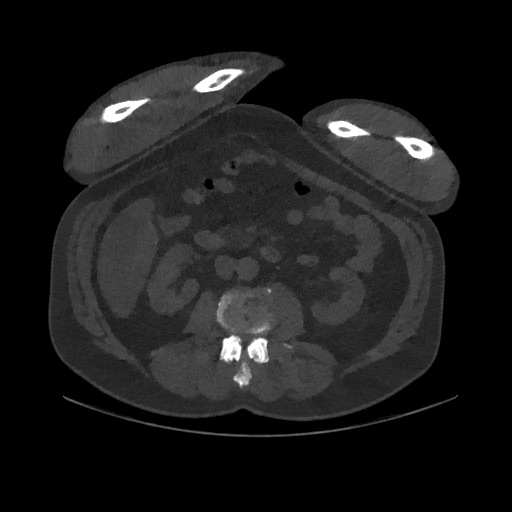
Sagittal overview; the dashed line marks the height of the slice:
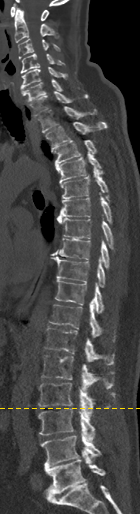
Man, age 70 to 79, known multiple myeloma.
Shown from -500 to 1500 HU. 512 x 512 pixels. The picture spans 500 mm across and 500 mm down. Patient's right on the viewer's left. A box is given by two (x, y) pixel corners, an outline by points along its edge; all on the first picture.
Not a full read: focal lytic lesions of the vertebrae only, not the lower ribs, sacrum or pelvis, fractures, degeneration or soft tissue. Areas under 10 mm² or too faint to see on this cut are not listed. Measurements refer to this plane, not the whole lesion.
Top picture: CT, axial slice, full field of view, monoenergetic 40 keV image; non-contrast, dual-layer spectral CT.
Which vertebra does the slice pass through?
Levels in the slice: L2 and L3.
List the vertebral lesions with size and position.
No lytic lesion was outlined on this cut.